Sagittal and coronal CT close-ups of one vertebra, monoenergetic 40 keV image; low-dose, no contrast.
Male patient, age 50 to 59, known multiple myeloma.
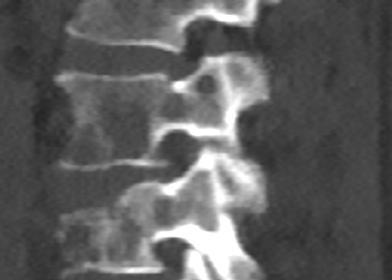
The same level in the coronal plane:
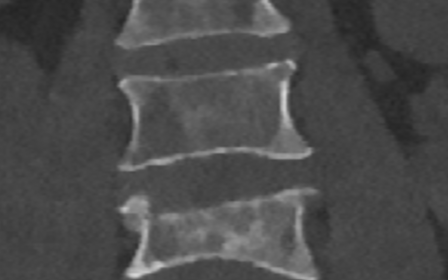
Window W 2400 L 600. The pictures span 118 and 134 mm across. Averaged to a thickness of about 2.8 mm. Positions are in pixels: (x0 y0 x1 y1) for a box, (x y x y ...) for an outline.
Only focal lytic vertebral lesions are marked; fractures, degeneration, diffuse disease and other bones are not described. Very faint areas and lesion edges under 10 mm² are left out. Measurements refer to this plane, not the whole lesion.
The pictures show the lumbar spine.
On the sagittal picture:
- Focal lytic lesion, partly visible, at (113 0 138 8).
- Focal lytic lesion, 27 x 20 mm, outline (110 93 118 94 123 101 137 99 147 111 148 150 135 158 76 164 78 148 75 143 82 133 103 118 100 106 103 96).
- Focal lytic lesion, 15 x 9 mm, at (106 213 139 260).
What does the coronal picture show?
Focal lytic lesion, partly visible, at (234 0 256 27).
Focal lytic lesion, 25 x 18 mm, at (136 83 196 163).
Focal lytic lesion, 16 x 6 mm, at (258 93 279 142).
Focal lytic lesion, 11 x 8 mm, at (148 225 175 258).
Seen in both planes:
Sagittal (75 93 148 164) matches coronal (136 83 196 163); AP 22 mm, transverse 18 mm, craniocaudal 24 mm.
The lesion at (106 213 139 260) (sagittal) is the one at (148 225 175 258) (coronal): 10 mm front to back, 8 mm side to side, 14 mm tall.